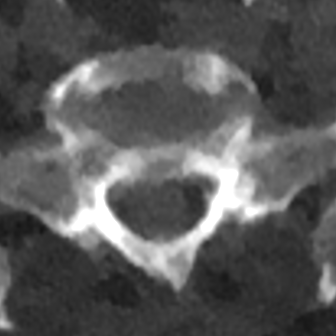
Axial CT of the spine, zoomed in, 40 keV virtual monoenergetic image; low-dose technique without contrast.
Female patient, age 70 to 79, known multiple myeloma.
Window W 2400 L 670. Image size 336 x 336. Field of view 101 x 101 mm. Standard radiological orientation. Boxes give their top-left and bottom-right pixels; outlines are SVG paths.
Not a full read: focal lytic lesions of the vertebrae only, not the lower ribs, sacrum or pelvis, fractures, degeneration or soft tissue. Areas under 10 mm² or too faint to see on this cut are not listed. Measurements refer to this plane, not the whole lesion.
Lumbar spine.
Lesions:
No lytic lesion was outlined on this cut.